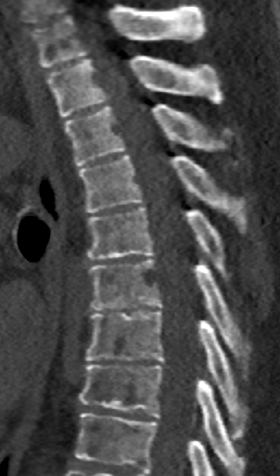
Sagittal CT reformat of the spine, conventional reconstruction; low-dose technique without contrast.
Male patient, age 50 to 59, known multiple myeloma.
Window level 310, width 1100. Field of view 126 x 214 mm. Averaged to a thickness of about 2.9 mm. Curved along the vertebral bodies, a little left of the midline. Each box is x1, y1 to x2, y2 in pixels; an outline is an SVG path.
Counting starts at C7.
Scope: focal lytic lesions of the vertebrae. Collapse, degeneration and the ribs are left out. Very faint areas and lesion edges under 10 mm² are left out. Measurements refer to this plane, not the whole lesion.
Levels shown: C7 to T9.
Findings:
Lytic lesion, 7 by 5 mm, in 2 parts (size of the first), x1=45 y1=44 x2=55 y2=59 and x1=58 y1=39 x2=67 y2=47. Lytic lesion, 5 by 3 mm, at x1=83 y1=130 x2=91 y2=138. 5 by 3 mm lytic lesion, at x1=102 y1=277 x2=112 y2=285. 6 by 5 mm lytic lesion, at x1=144 y1=272 x2=154 y2=284. Lytic lesion, 9 by 5 mm, at x1=114 y1=337 x2=126 y2=354. Lytic lesion, 11 by 8 mm, at x1=90 y1=381 x2=111 y2=400; about 40 HU inside. 10 by 6 mm lytic lesion, at x1=123 y1=383 x2=135 y2=405; about 30 HU inside. Lytic lesion, 6 by 5 mm, at x1=86 y1=445 x2=98 y2=455. Lytic lesion, 5 by 4 mm, at x1=89 y1=423 x2=100 y2=431. 5 by 3 mm lytic lesion, at x1=135 y1=459 x2=145 y2=467.
Summary: ten lytic lesions.